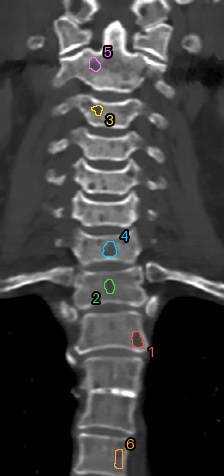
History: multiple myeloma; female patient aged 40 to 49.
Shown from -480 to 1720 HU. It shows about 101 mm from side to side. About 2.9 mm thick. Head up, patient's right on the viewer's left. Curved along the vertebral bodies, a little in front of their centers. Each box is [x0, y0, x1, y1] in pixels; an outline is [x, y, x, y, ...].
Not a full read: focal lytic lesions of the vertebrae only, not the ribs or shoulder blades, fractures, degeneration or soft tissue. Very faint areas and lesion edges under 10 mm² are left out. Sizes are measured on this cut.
Spine CT, coronal reformat, monoenergetic 40 keV image; unenhanced low-dose dual-energy scan.
Vertebrae in view: C1 to T5.
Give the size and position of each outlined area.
1. Lytic lesion, 7 x 4 mm, at [132, 332, 142, 346].
2. Lytic lesion, 6 x 4 mm, at [105, 280, 113, 292].
3. Lytic lesion, 4 x 3 mm, at [92, 106, 101, 114].
4. Lytic lesion, 7 x 6 mm, at [103, 242, 115, 255].
5. Lytic lesion, 6 x 4 mm, at [90, 58, 99, 70].
6. Lytic lesion, 8 x 3 mm, at [115, 450, 121, 467].